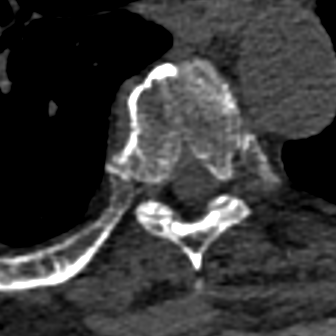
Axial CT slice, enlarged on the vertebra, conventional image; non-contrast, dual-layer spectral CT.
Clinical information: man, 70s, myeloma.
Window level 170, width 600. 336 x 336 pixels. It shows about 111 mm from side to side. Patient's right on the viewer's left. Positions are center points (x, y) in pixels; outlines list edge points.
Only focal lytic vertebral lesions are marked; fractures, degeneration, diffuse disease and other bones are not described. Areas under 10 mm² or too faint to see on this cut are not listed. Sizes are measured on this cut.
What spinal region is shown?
Thoracic spine.
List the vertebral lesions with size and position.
- 1.3 x 0.9 cm osteolytic lesion, at center (151, 103).